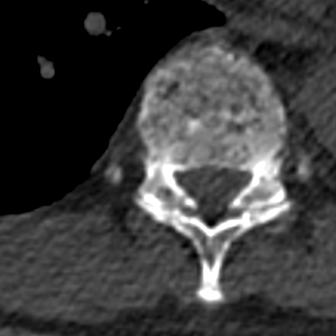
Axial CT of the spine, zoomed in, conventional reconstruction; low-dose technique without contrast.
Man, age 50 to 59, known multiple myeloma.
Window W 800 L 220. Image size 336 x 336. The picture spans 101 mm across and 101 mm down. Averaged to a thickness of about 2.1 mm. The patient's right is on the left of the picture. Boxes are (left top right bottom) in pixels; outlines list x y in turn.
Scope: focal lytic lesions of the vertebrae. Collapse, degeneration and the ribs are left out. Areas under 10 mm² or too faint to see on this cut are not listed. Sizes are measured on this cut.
Thoracic spine.
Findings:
[{"label": "osteolytic lesion", "size": "7 x 4 mm", "location": "(161 80 178 99)"},
{"label": "osteolytic lesion", "size": "5 x 3 mm", "location": "(228 122 244 132)"}]